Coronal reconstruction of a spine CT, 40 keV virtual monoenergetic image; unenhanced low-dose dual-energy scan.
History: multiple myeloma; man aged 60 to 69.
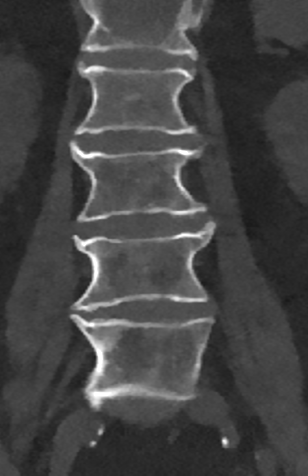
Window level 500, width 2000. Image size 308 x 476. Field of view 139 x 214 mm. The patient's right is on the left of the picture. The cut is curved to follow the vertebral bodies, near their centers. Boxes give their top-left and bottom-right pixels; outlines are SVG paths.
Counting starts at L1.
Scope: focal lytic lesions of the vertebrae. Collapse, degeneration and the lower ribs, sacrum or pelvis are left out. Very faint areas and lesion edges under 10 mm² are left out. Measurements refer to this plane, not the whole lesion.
Levels shown: L1 to L5.
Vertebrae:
L1: x1=81 y1=0 x2=200 y2=57; L2: x1=75 y1=65 x2=195 y2=134; L3: x1=70 y1=145 x2=206 y2=219; L4: x1=73 y1=224 x2=214 y2=309; L5: x1=71 y1=315 x2=213 y2=406
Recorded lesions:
Partly shown osteolytic lesion, outline M99 0H183L180 10L174 15L171 30L164 38L158 37L156 44L151 40L144 44L136 37L131 41L119 36H112L106 44L97 41L98 30H112L103 24Z.
Total: one osteolytic lesion.